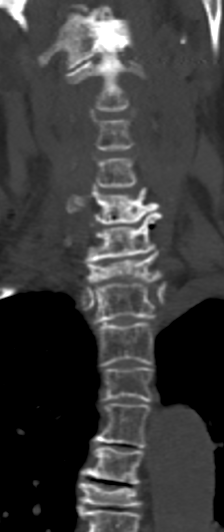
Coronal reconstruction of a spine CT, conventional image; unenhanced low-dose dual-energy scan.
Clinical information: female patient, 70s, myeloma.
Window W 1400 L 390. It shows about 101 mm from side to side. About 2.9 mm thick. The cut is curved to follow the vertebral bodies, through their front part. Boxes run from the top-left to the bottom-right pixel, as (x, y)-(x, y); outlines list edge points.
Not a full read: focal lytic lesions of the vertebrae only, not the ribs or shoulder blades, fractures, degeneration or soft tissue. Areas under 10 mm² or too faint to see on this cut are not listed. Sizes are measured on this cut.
Vertebrae in view: C1 to T7.
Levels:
C1: (38, 7)-(130, 68); C2: (65, 27)-(138, 110); C3: (92, 112)-(132, 150); C4: (96, 158)-(136, 187); C5: (68, 186)-(158, 223); C6: (93, 212)-(161, 258); C7: (85, 251)-(160, 281); T1: (96, 283)-(153, 321); T2: (98, 322)-(153, 364); T3: (104, 367)-(152, 401); T4: (96, 403)-(149, 446); T5: (85, 447)-(142, 482); T6: (81, 483)-(140, 505); T7: (80, 510)-(138, 531)
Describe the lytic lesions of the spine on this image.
5 x 3 mm osteolytic lesion, at (111, 209)-(118, 218). Osteolytic lesion, 8 x 5 mm, at (111, 238)-(127, 251). Osteolytic lesion, 8 x 4 mm, at (109, 296)-(123, 309). Osteolytic lesion, 10 x 6 mm, at (130, 289)-(146, 310). 10 x 7 mm osteolytic lesion, seen as 2 separate areas, of which the first was measured, (133, 334)-(148, 356) and (105, 342)-(127, 358). Osteolytic lesion, 17 x 9 mm, at (111, 374)-(145, 393). Osteolytic lesion, 17 x 13 mm, at (111, 407)-(141, 439).
In all, seven osteolytic lesions on this image.